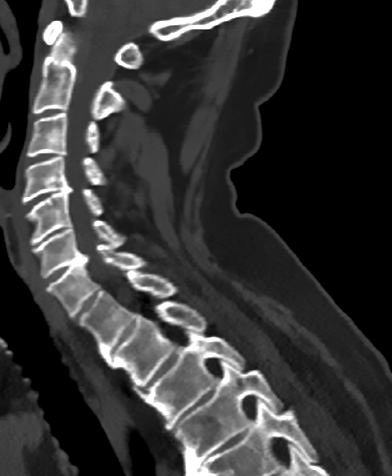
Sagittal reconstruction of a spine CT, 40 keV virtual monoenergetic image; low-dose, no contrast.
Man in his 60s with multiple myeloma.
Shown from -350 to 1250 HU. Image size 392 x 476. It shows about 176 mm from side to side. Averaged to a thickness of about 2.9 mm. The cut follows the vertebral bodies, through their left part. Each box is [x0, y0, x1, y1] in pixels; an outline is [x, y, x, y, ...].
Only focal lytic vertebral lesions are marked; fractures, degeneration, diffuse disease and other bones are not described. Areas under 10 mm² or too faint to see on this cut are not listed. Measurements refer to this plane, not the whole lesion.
Levels shown: C1 to T6.
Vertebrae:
C1: [43, 21, 142, 68]
C2: [33, 34, 124, 119]
C3: [28, 112, 99, 156]
C4: [23, 157, 102, 200]
C5: [28, 189, 103, 243]
C6: [35, 220, 123, 277]
C7: [47, 245, 142, 316]
T1: [80, 272, 176, 357]
T2: [106, 303, 205, 386]
T3: [143, 331, 244, 427]
T4: [174, 363, 281, 475]
T5: [195, 400, 315, 475]
T6: [280, 447, 328, 475]
Findings:
Lytic lesion, 17 x 9 mm, outline [205, 416, 213, 416, 220, 426, 213, 437, 213, 442, 200, 451, 201, 434, 203, 431, 201, 419].
In all, one lytic lesion on this image.